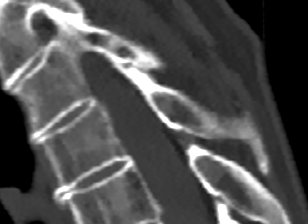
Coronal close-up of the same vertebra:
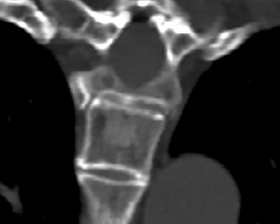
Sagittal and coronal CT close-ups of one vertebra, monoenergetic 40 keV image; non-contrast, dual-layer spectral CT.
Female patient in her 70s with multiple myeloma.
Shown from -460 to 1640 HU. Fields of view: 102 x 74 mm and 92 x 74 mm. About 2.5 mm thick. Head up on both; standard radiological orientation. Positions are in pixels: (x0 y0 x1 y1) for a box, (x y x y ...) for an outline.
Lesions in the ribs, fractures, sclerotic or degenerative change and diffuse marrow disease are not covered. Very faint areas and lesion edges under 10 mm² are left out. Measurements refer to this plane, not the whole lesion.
The pictures show the thoracic spine.
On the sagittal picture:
Focal osteolytic lesion, 15 x 4 mm, outline (56 137 61 139 66 148 71 159 71 168 76 174 69 181 65 179 62 161 55 153 53 141).
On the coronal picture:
17 x 8 mm focal osteolytic lesion, outline (99 111 106 117 106 123 101 131 101 141 104 148 110 152 113 161 88 157 92 146 92 122).
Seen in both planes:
The lesion at (53 137 76 181) (sagittal) is the one at (88 111 113 161) (coronal).